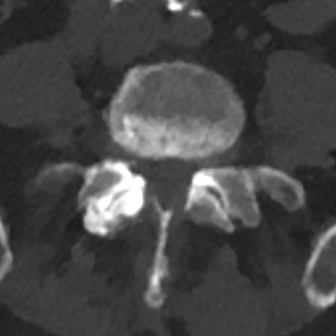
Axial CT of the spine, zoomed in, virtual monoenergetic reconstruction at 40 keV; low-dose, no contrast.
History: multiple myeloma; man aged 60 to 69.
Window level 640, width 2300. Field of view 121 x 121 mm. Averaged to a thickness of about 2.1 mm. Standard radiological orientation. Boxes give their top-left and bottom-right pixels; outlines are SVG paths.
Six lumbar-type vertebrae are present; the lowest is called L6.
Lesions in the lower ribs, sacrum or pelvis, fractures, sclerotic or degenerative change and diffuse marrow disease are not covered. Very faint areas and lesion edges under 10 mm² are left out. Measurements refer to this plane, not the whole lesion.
Region: lumbar spine.
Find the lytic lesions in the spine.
No focal lytic lesion is marked on this image.